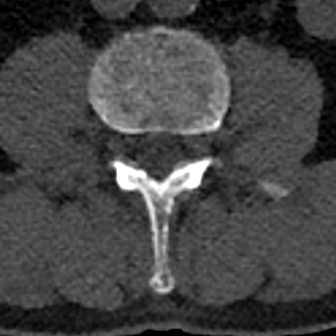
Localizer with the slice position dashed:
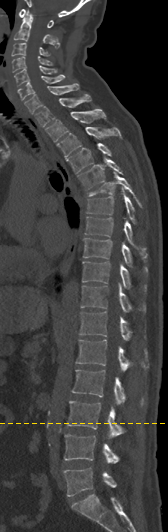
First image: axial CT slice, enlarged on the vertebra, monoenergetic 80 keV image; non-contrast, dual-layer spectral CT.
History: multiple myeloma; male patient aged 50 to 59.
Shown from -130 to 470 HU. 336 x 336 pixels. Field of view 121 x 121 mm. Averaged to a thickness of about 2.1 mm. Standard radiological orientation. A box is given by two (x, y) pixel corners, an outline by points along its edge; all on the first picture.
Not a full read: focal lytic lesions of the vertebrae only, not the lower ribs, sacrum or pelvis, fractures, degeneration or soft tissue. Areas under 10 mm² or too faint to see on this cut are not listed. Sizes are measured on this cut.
Level: L3.
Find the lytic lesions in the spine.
- Focal lytic lesion, 6 by 4 mm, at (166, 47)-(181, 57).
- Focal lytic lesion, 5 by 3 mm, at (195, 85)-(205, 97).